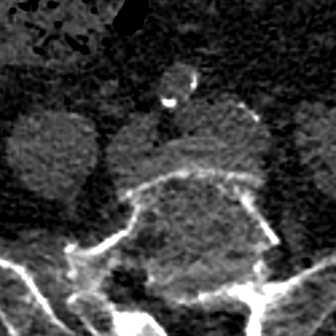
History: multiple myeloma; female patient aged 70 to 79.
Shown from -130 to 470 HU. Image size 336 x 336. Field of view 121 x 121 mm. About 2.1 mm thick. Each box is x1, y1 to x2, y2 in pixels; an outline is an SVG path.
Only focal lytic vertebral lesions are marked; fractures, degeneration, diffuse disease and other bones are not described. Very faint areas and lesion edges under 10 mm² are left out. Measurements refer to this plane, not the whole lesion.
Transverse CT image centered on the spine, conventional image; non-contrast, dual-layer spectral CT.
The slice lies in the lumbar spine.
Vertebra: x1=65 y1=169 x2=277 y2=281.
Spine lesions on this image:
16 by 10 mm focal lytic lesion, at x1=121 y1=228 x2=163 y2=257.